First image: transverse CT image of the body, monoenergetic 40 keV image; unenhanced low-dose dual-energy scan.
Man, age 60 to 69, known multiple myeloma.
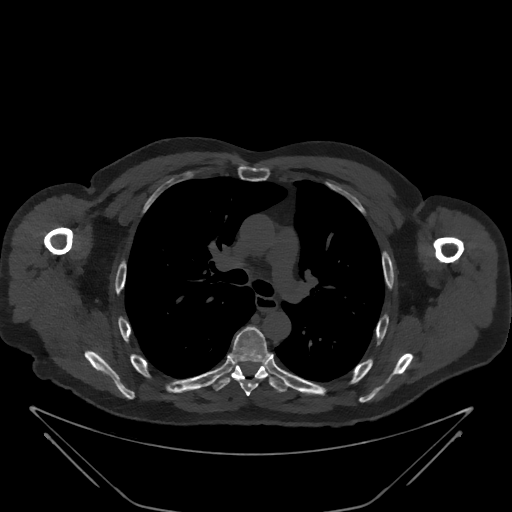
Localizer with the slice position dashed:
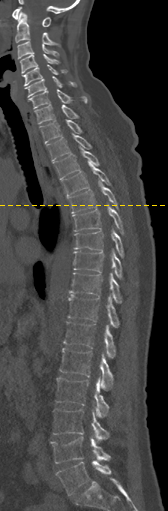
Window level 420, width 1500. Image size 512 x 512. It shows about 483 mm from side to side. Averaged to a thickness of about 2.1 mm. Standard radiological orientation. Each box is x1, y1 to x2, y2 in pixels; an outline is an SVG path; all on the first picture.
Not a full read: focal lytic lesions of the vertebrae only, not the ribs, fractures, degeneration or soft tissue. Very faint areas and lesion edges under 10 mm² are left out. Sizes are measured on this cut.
Levels in the slice: T6 and T7.
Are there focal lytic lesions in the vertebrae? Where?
No lytic lesion was outlined on this cut.